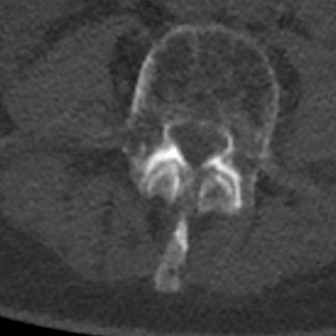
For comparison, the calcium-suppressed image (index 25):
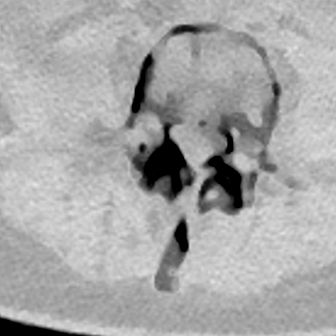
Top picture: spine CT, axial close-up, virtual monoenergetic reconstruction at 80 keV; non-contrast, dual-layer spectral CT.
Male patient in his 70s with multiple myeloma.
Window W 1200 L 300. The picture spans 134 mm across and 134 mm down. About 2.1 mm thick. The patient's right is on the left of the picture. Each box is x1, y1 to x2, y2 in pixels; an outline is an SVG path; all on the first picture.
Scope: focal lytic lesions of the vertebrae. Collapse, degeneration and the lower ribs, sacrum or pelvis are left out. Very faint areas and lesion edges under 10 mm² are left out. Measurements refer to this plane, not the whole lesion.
The slice lies in the lumbar spine.
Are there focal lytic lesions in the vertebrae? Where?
| Label | Size on this cut | Position |
|---|---|---|
| osteolytic lesion | 8 by 6 mm | in 2 parts (size of the first), x1=145 y1=115 x2=161 y2=131 and x1=130 y1=127 x2=149 y2=142 |
| osteolytic lesion | 28 by 15 mm | outline M172 37L187 39L192 63L183 72L188 80L185 86L175 89L171 87L166 98L158 102L150 94L152 82L156 78L157 53L167 49V42Z |
| osteolytic lesion | 17 by 10 mm | outline M266 83L268 87L259 98L261 125L253 124L247 111L242 107V100L247 94L246 86L250 84L262 86Z |